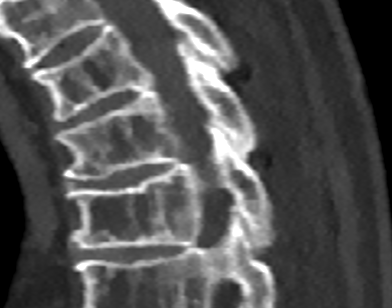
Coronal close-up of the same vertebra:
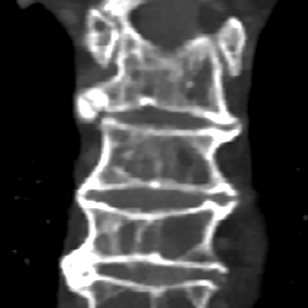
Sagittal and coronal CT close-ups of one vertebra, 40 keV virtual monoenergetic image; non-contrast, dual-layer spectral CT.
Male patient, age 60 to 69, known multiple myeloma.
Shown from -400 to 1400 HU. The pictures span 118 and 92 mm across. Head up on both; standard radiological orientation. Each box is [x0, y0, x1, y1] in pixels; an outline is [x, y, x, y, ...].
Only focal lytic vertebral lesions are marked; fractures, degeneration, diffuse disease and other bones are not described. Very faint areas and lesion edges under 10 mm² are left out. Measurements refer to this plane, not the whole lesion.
The pictures show the thoracic spine.
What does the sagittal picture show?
Focal osteolytic lesion, partly shown, at [5, 0, 50, 35]. 12 by 9 mm focal osteolytic lesion, in 2 parts (size of the first), [83, 50, 115, 89] and [61, 75, 90, 102]. 11 by 8 mm focal osteolytic lesion, in 2 parts (size of the first), [109, 125, 134, 161] and [132, 116, 154, 142]. Focal osteolytic lesion, 22 by 12 mm, in 2 parts (size of the first), [90, 194, 154, 236] and [165, 178, 187, 212]. Partly shown focal osteolytic lesion, in 2 parts, [96, 266, 177, 307] and [184, 278, 203, 307].
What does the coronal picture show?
14 by 8 mm focal osteolytic lesion, at [184, 60, 211, 106]. 14 by 9 mm focal osteolytic lesion, at [176, 146, 208, 183]. Focal osteolytic lesion, 19 by 12 mm, in 2 parts (size of the first), [159, 213, 209, 258] and [118, 223, 136, 253]. Partly shown focal osteolytic lesion, in 2 parts, [93, 282, 149, 307] and [158, 290, 192, 307].